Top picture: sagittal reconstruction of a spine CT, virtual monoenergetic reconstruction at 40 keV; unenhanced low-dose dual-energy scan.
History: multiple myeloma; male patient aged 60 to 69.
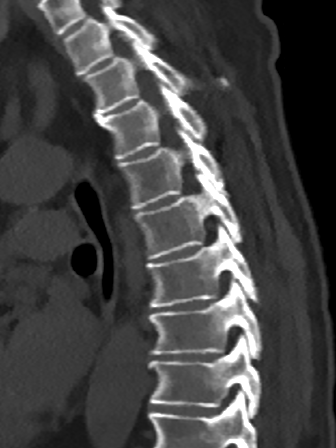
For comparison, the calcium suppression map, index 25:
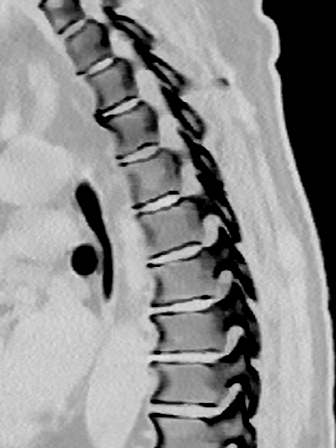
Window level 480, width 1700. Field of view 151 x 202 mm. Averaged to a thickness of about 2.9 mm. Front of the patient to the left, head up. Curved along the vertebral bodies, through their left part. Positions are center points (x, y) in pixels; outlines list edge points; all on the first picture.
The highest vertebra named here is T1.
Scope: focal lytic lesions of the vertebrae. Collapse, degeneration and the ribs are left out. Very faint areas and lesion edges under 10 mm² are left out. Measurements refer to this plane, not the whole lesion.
The image shows T1 to T10.
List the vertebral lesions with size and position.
Focal osteolytic lesion, partly visible, at center (53, 5).
Focal osteolytic lesion, 4 x 3 mm, at center (59, 21).